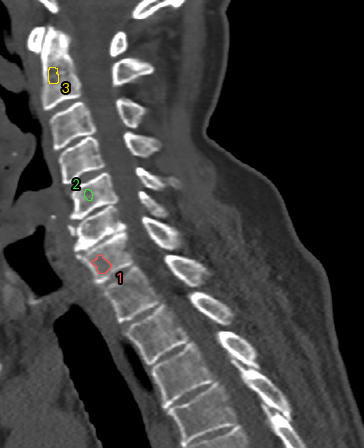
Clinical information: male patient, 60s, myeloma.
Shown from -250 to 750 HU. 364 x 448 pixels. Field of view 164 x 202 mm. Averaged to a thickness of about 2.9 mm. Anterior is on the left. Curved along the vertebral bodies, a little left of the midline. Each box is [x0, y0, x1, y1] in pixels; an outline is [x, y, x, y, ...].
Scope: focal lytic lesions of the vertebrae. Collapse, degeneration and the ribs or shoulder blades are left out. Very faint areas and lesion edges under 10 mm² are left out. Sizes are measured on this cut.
Spine CT, sagittal reformat, conventional reconstruction; low-dose technique without contrast.
Levels shown: C1 to T5.
Levels:
C1: [28, 27, 127, 55]
C2: [41, 27, 153, 108]
C3: [50, 99, 146, 149]
C4: [60, 133, 158, 182]
C5: [71, 168, 177, 218]
C6: [69, 192, 167, 250]
C7: [77, 217, 177, 282]
T1: [104, 255, 205, 322]
T2: [128, 293, 230, 364]
T3: [151, 332, 257, 407]
T4: [168, 362, 289, 447]
T5: [189, 406, 306, 447]
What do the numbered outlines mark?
1. 0.8 x 0.6 cm lytic lesion, at [92, 256, 110, 272].
2. 0.5 x 0.3 cm lytic lesion, at [85, 190, 91, 199].
3. 0.7 x 0.4 cm lytic lesion, at [49, 68, 57, 82].